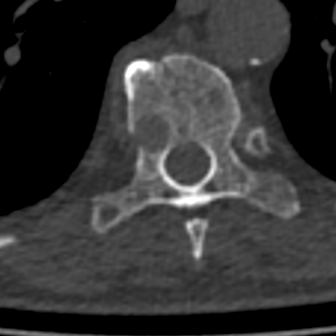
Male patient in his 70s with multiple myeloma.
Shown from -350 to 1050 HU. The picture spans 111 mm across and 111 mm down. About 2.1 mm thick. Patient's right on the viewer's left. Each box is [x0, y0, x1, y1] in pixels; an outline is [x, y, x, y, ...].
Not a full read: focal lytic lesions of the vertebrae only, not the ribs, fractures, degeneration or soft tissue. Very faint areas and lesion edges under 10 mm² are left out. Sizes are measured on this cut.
Spine CT, axial close-up, conventional image; low-dose, no contrast.
Thoracic spine.
The vertebra's cross-section is at [92, 53, 299, 232].
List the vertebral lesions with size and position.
13 by 11 mm osteolytic lesion, at [134, 115, 168, 151]. 5 by 4 mm osteolytic lesion, at [208, 88, 222, 102].
Total: two osteolytic lesions. The largest measures 13 by 11 mm.